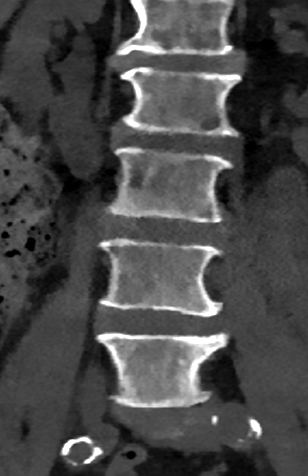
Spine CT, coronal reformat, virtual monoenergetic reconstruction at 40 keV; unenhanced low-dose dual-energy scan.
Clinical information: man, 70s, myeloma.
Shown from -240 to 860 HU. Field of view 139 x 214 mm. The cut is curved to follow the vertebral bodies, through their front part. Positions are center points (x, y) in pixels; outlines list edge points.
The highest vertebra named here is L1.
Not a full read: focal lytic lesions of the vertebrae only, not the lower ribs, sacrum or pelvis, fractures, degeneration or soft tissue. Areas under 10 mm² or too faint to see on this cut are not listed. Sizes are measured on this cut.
The image shows L1 to L5.
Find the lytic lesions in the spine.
- Osteolytic lesion, 18 x 11 mm, seen as 2 separate areas, of which the first was measured, center (202, 36) and center (204, 11).
- Osteolytic lesion, 10 x 6 mm, at center (211, 122).
- Osteolytic lesion, 10 x 6 mm, at center (136, 179).